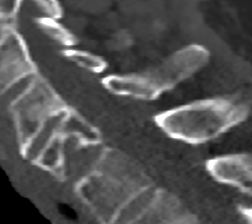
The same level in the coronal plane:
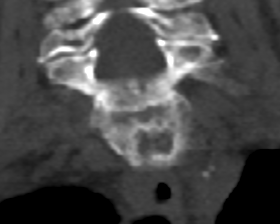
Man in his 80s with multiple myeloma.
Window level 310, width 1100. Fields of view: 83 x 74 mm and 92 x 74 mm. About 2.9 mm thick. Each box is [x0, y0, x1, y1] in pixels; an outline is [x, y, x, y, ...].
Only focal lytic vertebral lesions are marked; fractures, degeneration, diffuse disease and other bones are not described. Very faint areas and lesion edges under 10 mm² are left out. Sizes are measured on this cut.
Spine CT, one level in sagittal and coronal reformats, standard (polyenergetic) image; non-contrast, dual-layer spectral CT.
The pictures show the cervical and thoracic spine.
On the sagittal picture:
| Label | Size on this cut | Position |
|---|---|---|
| osteolytic lesion | partly shown | [0, 0, 13, 11] |
| osteolytic lesion | 5 x 3 mm | [23, 120, 33, 131] |
| osteolytic lesion | 10 x 3 mm | in 3 parts (size of the first), [67, 120, 94, 138], [43, 144, 57, 164] and [64, 138, 75, 150] |
| osteolytic lesion | 7 x 5 mm | [82, 180, 99, 199] |
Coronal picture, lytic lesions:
| Finding | Size | Location |
|---|---|---|
| osteolytic lesion | 12 x 8 mm | outline [138, 132, 148, 135, 167, 132, 172, 136, 172, 148, 168, 152, 151, 152, 144, 157, 138, 151] |